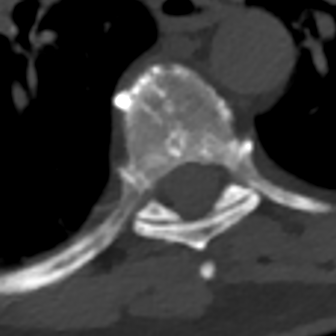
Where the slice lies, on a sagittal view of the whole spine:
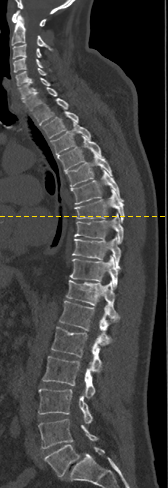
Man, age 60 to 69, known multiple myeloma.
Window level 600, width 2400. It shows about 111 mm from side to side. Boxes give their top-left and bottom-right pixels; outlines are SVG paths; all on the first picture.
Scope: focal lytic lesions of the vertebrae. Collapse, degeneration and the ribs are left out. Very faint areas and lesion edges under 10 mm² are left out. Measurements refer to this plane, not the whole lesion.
Top picture: transverse CT image centered on the spine, monoenergetic 40 keV image; low-dose technique without contrast.
Levels in the slice: T7 and T8.
Recorded lesions:
No lytic lesion is recorded on this cut.